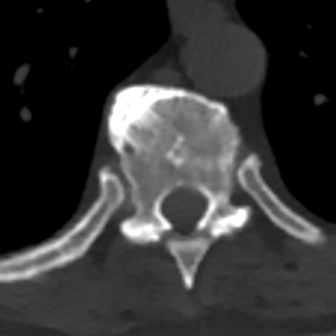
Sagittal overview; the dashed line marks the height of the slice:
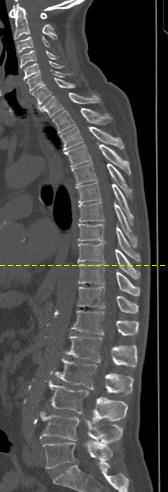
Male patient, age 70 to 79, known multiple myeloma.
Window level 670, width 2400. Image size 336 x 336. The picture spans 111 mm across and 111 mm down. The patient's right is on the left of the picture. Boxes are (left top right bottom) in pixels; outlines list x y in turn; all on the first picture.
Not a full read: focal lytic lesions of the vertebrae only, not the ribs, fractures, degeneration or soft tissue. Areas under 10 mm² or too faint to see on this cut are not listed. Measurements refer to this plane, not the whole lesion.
Top picture: axial CT slice, enlarged on the vertebra, virtual monoenergetic reconstruction at 40 keV; low-dose, no contrast.
Levels in the slice: T9 and T10.
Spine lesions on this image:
No lytic lesion is recorded on this cut.